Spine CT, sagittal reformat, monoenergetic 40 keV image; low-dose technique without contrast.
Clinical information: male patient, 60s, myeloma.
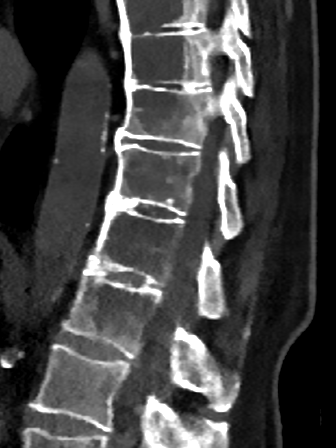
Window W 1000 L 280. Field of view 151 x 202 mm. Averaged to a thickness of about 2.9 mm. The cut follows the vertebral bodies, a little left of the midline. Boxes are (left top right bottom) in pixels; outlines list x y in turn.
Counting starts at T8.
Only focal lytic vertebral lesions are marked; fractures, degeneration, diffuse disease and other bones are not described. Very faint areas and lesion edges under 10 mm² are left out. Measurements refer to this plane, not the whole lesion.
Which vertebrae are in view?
The image shows T8 to L3.
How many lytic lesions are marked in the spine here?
Six osteolytic lesions.
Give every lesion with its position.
Partly shown osteolytic lesion, outline (127 0 180 0 182 14 160 26 130 26).
29 x 21 mm osteolytic lesion, outline (142 36 184 38 182 78 138 81 131 61 131 41).
22 x 20 mm osteolytic lesion, outline (142 89 168 92 176 97 176 109 171 113 169 120 161 120 161 129 158 134 146 131 136 115 144 108 134 105 133 94).
34 x 22 mm osteolytic lesion, outline (138 152 152 153 163 159 175 157 179 165 188 163 189 171 186 174 173 174 169 171 165 176 166 183 176 185 176 193 184 200 184 210 175 206 173 197 157 201 149 192 145 198 131 192 123 178 123 172 129 170 129 160).
34 x 25 mm osteolytic lesion, outline (121 213 154 223 175 224 167 250 163 252 165 257 159 260 160 274 123 265 103 248 109 238 110 225).
34 x 22 mm osteolytic lesion, outline (105 284 126 291 129 295 137 293 150 298 152 313 139 331 141 340 139 335 134 338 125 334 114 336 109 331 97 330 92 319 96 300 86 292 88 288 97 291).